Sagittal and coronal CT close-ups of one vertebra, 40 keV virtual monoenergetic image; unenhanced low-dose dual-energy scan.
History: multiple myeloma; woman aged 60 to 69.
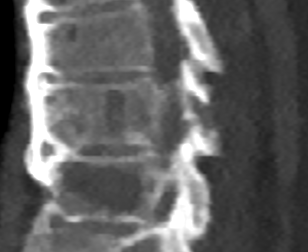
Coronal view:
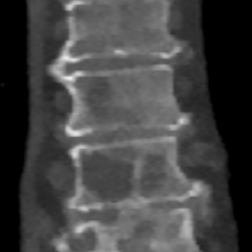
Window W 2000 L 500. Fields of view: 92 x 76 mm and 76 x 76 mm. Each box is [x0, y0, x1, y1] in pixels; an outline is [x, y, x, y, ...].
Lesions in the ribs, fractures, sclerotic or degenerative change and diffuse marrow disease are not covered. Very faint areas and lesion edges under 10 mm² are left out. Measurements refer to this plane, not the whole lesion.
The pictures show the thoracic spine.
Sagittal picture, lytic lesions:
13 by 6 mm focal osteolytic lesion, at [105, 90, 124, 131]. 25 by 14 mm focal osteolytic lesion, outline [74, 162, 136, 169, 140, 178, 139, 205, 131, 212, 112, 213, 105, 206, 97, 209, 76, 192, 65, 190, 63, 171]. Partly visible focal osteolytic lesion, at [125, 240, 156, 251].
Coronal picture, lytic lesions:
Focal osteolytic lesion, 9 by 4 mm, at [68, 5, 98, 20]. 14 by 8 mm focal osteolytic lesion, at [82, 77, 110, 118]. 18 by 13 mm focal osteolytic lesion, seen as 2 separate areas, of which the first was measured, [82, 151, 133, 201] and [141, 155, 164, 194]. Partly visible focal osteolytic lesion, at [69, 231, 94, 251]. 7 by 4 mm focal osteolytic lesion, at [134, 221, 153, 238].
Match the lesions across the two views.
The lesion at [105, 90, 124, 131] (sagittal) is the one at [82, 77, 110, 118] (coronal): 6 mm front to back, 8 mm side to side, 12 mm tall.